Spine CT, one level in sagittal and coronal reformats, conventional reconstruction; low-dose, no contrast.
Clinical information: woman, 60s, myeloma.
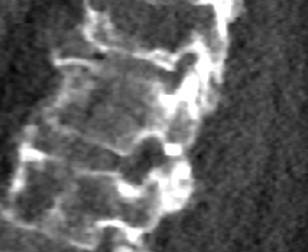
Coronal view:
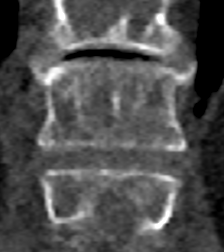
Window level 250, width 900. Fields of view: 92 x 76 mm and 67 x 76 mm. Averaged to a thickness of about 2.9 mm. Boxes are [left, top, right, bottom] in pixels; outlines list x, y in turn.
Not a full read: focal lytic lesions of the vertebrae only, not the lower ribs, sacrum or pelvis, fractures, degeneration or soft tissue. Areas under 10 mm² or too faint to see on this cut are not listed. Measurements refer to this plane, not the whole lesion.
The pictures show the thoracic and lumbar spine.
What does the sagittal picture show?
Focal osteolytic lesion, partly shown, outline [91, 0, 142, 0, 150, 5, 176, 5, 183, 11, 195, 11, 204, 23, 197, 23, 172, 49, 163, 46, 150, 48, 143, 40, 121, 32, 110, 13, 98, 10]. Focal osteolytic lesion, 12 x 6 mm, outline [99, 83, 107, 83, 112, 95, 104, 104, 96, 105, 92, 116, 88, 117, 86, 110, 90, 94]. 16 x 12 mm focal osteolytic lesion, in 2 parts (size of the first), outline [82, 177, 96, 183, 96, 197, 105, 202, 106, 210, 95, 216, 86, 214, 81, 225, 69, 226, 64, 208, 72, 205, 77, 199, 76, 195, 80, 188, 78, 180] and outline [49, 168, 50, 176, 57, 183, 59, 190, 51, 194, 48, 207, 32, 219, 26, 220, 22, 217, 17, 204, 19, 198, 23, 197, 31, 186, 42, 185].
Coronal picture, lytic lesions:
Focal osteolytic lesion, partly shown, at [65, 0, 158, 38]. Focal osteolytic lesion, 13 x 6 mm, in 2 parts (size of the first), outline [52, 92, 56, 92, 59, 99, 69, 100, 73, 104, 76, 118, 70, 123, 71, 129, 62, 126, 58, 119] and [91, 87, 109, 107]. 7 x 4 mm focal osteolytic lesion, at [147, 83, 161, 106]. 15 x 11 mm focal osteolytic lesion, in 2 parts (size of the first), [97, 193, 138, 240] and [55, 178, 77, 216].
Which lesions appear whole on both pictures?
The lesion at [86, 83, 112, 117] (sagittal) is the one at [147, 83, 161, 106] (coronal): 8 mm front to back, 4 mm side to side, 10 mm tall.